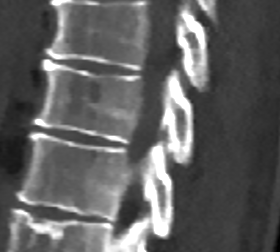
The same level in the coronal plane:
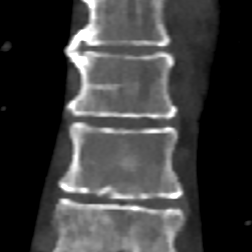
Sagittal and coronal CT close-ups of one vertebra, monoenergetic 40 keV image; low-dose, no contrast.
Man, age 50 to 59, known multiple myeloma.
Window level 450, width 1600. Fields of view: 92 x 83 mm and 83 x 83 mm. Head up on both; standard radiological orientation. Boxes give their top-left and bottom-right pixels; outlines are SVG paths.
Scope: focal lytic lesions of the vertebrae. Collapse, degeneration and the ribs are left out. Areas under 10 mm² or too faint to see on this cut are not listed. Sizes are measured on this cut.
Thoracic spine.
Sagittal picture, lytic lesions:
Osteolytic lesion, 13 by 10 mm, outline M74 80H79L85 89L91 86V82H95L100 92L97 100H92L88 92H83L80 98L84 103L78 113H70L66 105L71 100L69 88Z.
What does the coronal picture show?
12 by 6 mm osteolytic lesion, at x1=136 y1=66 x2=159 y2=99.
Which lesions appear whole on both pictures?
The lesion at x1=66 y1=80 x2=100 y2=113 (sagittal) is the one at x1=136 y1=66 x2=159 y2=99 (coronal): 11 mm front to back, 8 mm side to side, 11 mm tall.